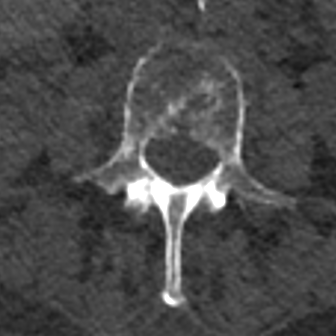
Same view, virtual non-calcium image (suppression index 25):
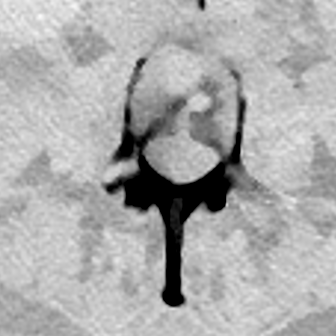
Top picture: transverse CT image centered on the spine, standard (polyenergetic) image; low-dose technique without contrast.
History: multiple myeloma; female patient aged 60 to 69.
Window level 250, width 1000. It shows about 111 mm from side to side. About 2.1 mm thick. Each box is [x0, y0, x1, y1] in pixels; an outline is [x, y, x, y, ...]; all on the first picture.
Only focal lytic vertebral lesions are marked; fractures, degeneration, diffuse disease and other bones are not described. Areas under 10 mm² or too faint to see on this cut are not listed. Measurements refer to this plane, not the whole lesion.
Lumbar spine.
The vertebra's cross-section is at [79, 44, 292, 306].
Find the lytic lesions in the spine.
- 38 x 26 mm focal osteolytic lesion, in 2 parts (size of the first), outline [166, 45, 190, 55, 209, 53, 235, 79, 236, 127, 232, 137, 221, 134, 214, 121, 216, 113, 225, 106, 222, 97, 225, 83, 208, 72, 203, 72, 175, 96, 166, 95, 155, 81, 150, 91, 162, 98, 162, 112, 157, 114, 152, 108, 134, 110, 133, 90, 145, 77, 142, 66] and outline [194, 94, 205, 94, 206, 99, 212, 103, 200, 110, 190, 111, 186, 115, 189, 134, 187, 137, 179, 137, 175, 122, 180, 119, 181, 110, 186, 107]; mean about 40 HU.